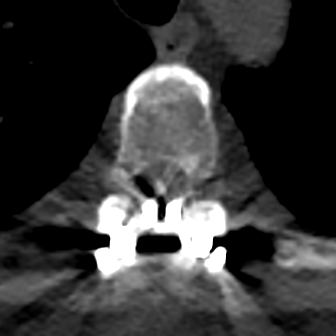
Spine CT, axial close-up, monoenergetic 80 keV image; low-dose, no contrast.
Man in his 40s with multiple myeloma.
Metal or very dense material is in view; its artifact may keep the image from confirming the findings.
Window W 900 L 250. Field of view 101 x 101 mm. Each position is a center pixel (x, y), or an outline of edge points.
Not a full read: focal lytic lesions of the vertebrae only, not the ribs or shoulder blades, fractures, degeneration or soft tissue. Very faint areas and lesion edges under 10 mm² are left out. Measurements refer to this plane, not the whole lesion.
Region: thoracic spine.
Levels in the slice: T3 and T4.
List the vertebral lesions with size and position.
No focal lytic lesion is marked on this image.